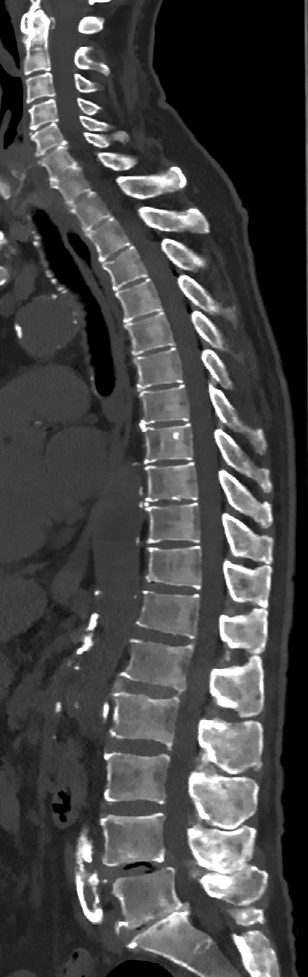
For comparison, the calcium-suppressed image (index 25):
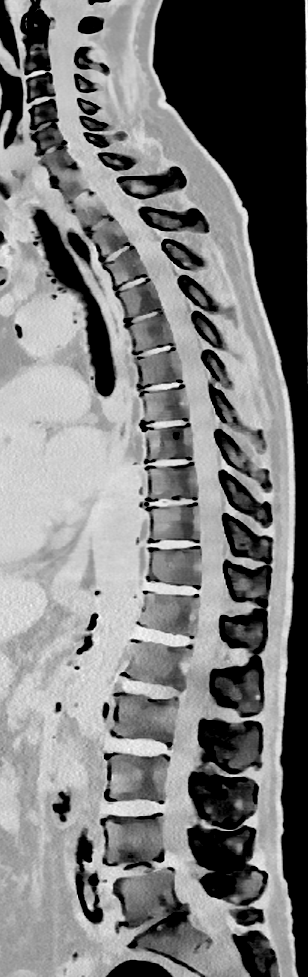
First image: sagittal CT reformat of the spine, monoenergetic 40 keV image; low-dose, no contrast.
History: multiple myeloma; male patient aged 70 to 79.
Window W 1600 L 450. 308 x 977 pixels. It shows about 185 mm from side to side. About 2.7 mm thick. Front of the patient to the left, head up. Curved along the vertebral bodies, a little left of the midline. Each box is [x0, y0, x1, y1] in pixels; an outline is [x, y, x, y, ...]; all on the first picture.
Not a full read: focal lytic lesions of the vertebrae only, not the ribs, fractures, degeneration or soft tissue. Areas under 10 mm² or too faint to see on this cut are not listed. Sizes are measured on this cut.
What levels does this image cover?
The image shows C1 to L5.
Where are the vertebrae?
C1: [21, 7, 103, 34]; C2: [24, 10, 108, 74]; C3: [26, 72, 100, 102]; C4: [29, 98, 100, 129]; C5: [30, 116, 109, 155]; C6: [38, 131, 127, 181]; C7: [51, 153, 133, 204]; T1: [71, 168, 184, 229]; T2: [88, 208, 208, 261]; T3: [103, 239, 202, 289]; T4: [116, 276, 232, 321]; T5: [125, 311, 222, 355]; T6: [134, 347, 231, 389]; T7: [139, 385, 266, 452]; T8: [142, 424, 270, 491]; T9: [145, 462, 272, 526]; T10: [146, 503, 272, 563]; T11: [146, 547, 270, 606]; T12: [136, 592, 267, 658]; L1: [120, 640, 263, 716]; L2: [110, 693, 263, 773]; L3: [104, 753, 258, 828]; L4: [101, 813, 256, 873]; L5: [112, 866, 267, 926]
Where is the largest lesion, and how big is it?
- 0.8 x 0.5 cm lytic lesion, at [151, 436, 159, 447].